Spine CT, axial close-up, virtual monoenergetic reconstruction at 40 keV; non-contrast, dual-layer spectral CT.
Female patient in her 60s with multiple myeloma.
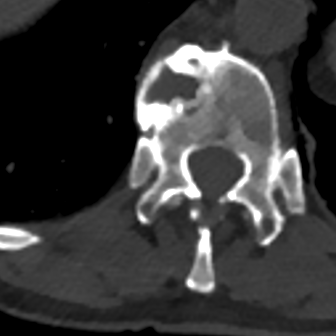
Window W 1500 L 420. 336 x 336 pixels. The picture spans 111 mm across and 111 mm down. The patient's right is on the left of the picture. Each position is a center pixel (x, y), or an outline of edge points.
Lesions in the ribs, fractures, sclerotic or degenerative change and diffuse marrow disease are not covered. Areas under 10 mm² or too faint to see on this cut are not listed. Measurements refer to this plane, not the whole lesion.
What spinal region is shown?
Region: thoracic spine.
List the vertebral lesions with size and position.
17 x 12 mm lytic lesion, at center (173, 84).